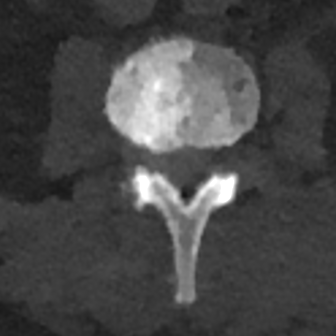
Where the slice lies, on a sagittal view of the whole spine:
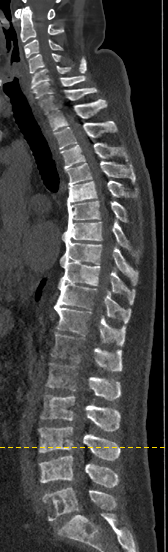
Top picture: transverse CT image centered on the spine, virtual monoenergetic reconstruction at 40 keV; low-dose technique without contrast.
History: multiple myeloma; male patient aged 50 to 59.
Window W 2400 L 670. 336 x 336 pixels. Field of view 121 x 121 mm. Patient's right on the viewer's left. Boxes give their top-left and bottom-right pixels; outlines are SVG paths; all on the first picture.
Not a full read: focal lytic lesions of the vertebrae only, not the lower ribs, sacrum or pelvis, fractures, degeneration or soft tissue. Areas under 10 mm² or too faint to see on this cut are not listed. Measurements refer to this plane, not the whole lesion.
Level: L3.
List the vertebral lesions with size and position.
- 5 x 4 mm osteolytic lesion, at x1=233 y1=79 x2=245 y2=91.